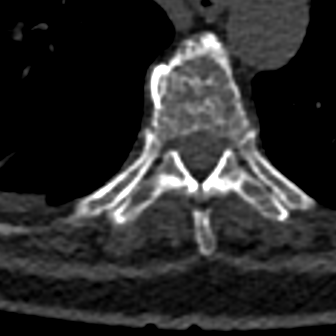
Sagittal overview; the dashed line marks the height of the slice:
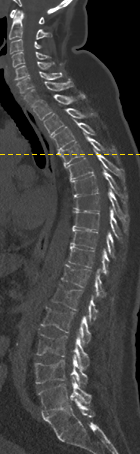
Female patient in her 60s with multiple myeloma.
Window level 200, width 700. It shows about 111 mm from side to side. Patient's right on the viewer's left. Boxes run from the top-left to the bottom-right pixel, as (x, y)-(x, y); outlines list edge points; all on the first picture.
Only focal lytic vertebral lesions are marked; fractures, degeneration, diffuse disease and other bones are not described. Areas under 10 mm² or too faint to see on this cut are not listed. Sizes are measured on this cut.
Top picture: axial CT of the spine, zoomed in, conventional reconstruction; non-contrast, dual-layer spectral CT.
Levels in the slice: T4 and T5.
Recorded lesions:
Osteolytic lesion, 24 by 16 mm, outline (202, 57) (213, 60) (225, 72) (228, 78) (226, 84) (233, 95) (231, 104) (234, 109) (230, 113) (224, 110) (223, 101) (218, 96) (205, 96) (192, 102) (185, 102) (181, 99) (187, 87) (193, 89) (194, 93) (199, 96) (207, 86) (217, 84) (217, 80) (212, 76) (202, 79) (194, 73) (189, 75) (176, 71) (178, 66); about 80 HU inside.
Total: one osteolytic lesion.